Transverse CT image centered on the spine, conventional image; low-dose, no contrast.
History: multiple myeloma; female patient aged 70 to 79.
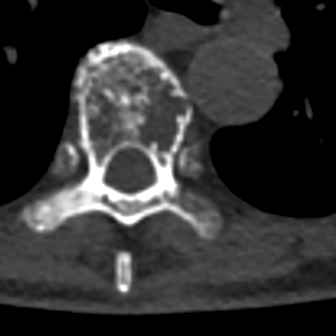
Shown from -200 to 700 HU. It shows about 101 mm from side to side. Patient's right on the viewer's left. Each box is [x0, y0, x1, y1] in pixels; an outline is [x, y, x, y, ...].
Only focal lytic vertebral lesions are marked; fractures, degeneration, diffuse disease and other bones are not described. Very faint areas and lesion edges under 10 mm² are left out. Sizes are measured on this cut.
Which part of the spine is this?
Region: thoracic spine.
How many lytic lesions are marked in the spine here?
One osteolytic lesion.
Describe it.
25 x 13 mm osteolytic lesion, in 3 parts (size of the first), outline [142, 70, 158, 70, 160, 78, 172, 87, 171, 94, 185, 100, 185, 110, 176, 117, 176, 131, 168, 150, 161, 150, 155, 141, 146, 144, 141, 139, 141, 127, 144, 123, 141, 110, 151, 101, 150, 87, 141, 74], outline [93, 90, 97, 90, 113, 103, 116, 109, 108, 120, 111, 130, 106, 137, 93, 137, 89, 133, 89, 120, 94, 118, 99, 110, 95, 103, 87, 101] and [122, 80, 136, 92]; about 20 HU inside.